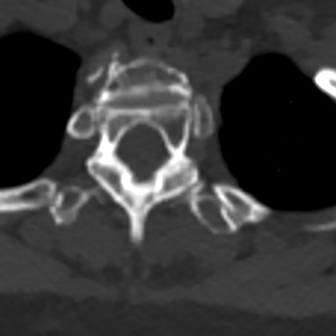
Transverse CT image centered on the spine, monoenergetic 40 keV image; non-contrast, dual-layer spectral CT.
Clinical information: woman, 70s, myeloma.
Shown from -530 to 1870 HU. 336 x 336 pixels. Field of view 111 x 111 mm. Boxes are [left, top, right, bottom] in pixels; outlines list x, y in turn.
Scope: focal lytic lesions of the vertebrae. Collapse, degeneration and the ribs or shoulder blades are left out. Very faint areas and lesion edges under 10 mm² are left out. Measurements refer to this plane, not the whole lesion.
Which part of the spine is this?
Thoracic spine.
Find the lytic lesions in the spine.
- Focal osteolytic lesion, 9 x 7 mm, at [162, 116, 184, 143].